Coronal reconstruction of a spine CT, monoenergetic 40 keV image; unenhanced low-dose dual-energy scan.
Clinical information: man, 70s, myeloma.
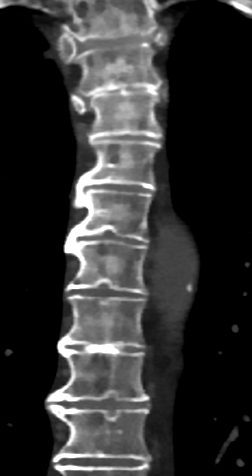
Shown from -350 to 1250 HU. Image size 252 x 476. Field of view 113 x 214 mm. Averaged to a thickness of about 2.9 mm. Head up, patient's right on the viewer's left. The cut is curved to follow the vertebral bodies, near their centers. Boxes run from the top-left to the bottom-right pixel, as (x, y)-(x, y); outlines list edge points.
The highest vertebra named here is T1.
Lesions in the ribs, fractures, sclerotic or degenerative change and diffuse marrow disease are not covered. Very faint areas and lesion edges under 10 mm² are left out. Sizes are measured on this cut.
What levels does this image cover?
Levels shown: T1 to T10.
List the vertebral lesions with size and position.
- 8 x 5 mm osteolytic lesion, at (76, 1)-(88, 18).
- Partly shown osteolytic lesion, in 2 parts, outline (120, 0) (142, 0) (146, 9) (146, 14) (140, 17) (141, 22) (138, 21) (139, 16) (136, 12) (127, 12) (126, 8) (121, 7) (119, 4) and (96, 0)-(106, 8).
- 5 x 3 mm osteolytic lesion, at (86, 55)-(92, 65).
- 9 x 5 mm osteolytic lesion, at (108, 145)-(118, 162).
- 8 x 3 mm osteolytic lesion, at (143, 162)-(150, 177).
- 8 x 5 mm osteolytic lesion, in 2 parts (size of the first), (130, 199)-(144, 211) and (128, 220)-(139, 231).
- 16 x 6 mm osteolytic lesion, at (121, 250)-(140, 283).
- 10 x 7 mm osteolytic lesion, in 2 parts (size of the first), (91, 354)-(109, 372) and (93, 374)-(109, 392).
- 6 x 4 mm osteolytic lesion, at (90, 415)-(103, 423).